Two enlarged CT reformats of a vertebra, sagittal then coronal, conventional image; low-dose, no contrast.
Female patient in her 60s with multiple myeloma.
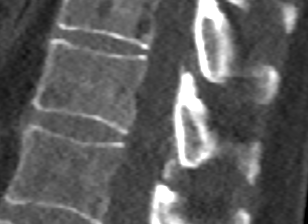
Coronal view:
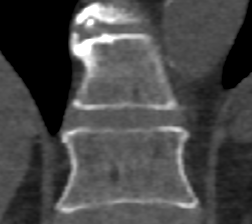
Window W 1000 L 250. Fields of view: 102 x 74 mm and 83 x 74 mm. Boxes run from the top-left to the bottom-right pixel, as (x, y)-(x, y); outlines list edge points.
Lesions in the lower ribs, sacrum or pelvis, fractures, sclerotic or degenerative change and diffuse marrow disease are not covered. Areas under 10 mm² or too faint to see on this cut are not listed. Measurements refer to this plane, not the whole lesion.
Region: thoracic spine.
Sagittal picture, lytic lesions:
Partly visible osteolytic lesion, at (96, 0)-(111, 16). Osteolytic lesion, 7 x 5 mm, at (134, 19)-(149, 37). 8 x 6 mm osteolytic lesion, at (42, 88)-(62, 108).
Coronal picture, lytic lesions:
Osteolytic lesion, 5 x 3 mm, at (131, 88)-(140, 102).
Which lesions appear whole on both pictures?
Sagittal (42, 88)-(62, 108) matches coronal (131, 88)-(140, 102); AP 7 mm, transverse 3 mm, craniocaudal 7 mm.